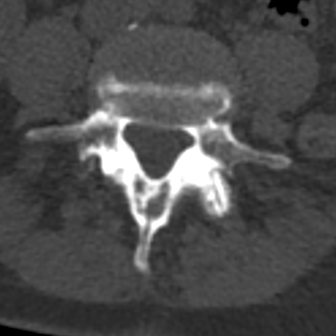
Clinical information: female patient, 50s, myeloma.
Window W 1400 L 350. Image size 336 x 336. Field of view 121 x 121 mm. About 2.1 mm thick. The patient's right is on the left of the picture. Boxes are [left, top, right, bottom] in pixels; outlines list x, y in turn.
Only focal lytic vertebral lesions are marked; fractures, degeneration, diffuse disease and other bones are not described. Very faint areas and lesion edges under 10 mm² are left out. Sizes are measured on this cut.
Axial CT of the spine, zoomed in, standard (polyenergetic) image; non-contrast, dual-layer spectral CT.
The slice lies in the lumbar spine.
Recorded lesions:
No lytic lesion was outlined on this cut.